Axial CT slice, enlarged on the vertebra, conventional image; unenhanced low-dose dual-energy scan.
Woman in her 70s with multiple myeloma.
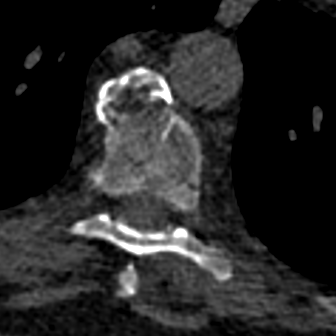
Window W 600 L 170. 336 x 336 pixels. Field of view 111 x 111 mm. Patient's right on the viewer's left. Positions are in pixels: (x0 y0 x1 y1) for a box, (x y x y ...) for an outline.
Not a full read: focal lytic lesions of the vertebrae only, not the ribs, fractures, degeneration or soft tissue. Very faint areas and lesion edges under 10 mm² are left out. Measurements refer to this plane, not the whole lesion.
Thoracic spine.
The vertebra's cross-section is at (71 67 229 279).
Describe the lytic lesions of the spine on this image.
Focal lytic lesion, 10 x 8 mm, outline (128 88 144 107 138 111 117 111 114 105 122 99 123 90).
Summary: one focal lytic lesion.